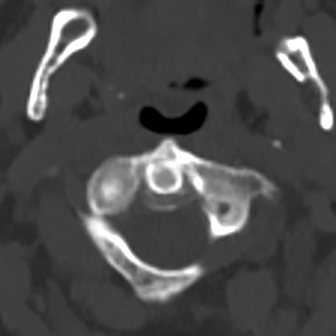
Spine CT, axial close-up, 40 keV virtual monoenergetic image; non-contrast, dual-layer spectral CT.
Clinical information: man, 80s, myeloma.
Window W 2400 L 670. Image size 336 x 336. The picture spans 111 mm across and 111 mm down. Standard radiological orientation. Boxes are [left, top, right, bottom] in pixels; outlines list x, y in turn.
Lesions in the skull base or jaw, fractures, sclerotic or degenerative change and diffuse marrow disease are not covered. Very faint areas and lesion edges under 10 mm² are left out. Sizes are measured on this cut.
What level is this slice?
The slice cuts parts of C1 and C2.
Vertebra: [81, 140, 278, 301].
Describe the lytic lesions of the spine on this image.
No lytic lesion is recorded on this cut.